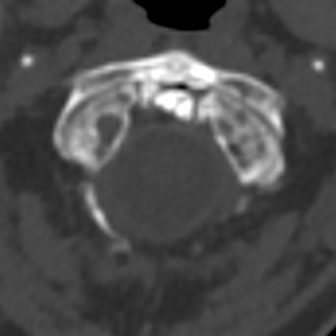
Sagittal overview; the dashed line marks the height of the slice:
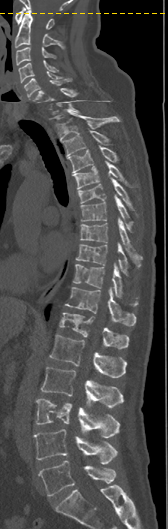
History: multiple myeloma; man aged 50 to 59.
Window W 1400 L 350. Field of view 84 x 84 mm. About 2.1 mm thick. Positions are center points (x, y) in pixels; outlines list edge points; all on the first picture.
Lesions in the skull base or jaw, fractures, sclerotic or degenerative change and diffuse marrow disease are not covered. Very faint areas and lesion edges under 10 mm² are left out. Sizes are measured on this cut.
First image: transverse CT image centered on the spine, conventional image; low-dose technique without contrast.
Levels in the slice: C1 and C2.
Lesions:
No lytic lesion was outlined on this cut.